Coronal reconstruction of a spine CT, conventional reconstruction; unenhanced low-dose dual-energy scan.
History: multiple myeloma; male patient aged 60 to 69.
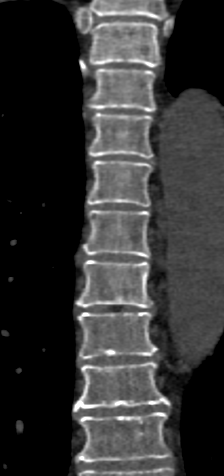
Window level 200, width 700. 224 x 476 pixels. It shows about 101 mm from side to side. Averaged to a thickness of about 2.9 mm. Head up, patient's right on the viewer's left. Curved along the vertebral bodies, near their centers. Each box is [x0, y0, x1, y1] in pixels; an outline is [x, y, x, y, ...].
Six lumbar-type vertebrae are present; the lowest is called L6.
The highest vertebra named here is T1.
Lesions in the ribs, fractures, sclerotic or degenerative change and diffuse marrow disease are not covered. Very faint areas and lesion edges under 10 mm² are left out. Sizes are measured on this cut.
The image shows T1 to T11.
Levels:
T1: [90, 0, 167, 19]
T2: [90, 22, 160, 66]
T3: [89, 69, 155, 110]
T4: [90, 113, 152, 157]
T5: [88, 161, 152, 205]
T6: [83, 211, 150, 256]
T7: [77, 260, 152, 306]
T8: [77, 313, 156, 358]
T9: [75, 363, 169, 409]
T10: [77, 413, 169, 462]
T11: [79, 468, 173, 475]
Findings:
- Focal lytic lesion, 14 by 8 mm, outline [129, 215, 143, 217, 140, 230, 142, 237, 139, 243, 133, 243, 130, 238, 130, 228, 134, 220, 126, 217].
- Focal lytic lesion, 12 by 8 mm, at [90, 282, 112, 299].